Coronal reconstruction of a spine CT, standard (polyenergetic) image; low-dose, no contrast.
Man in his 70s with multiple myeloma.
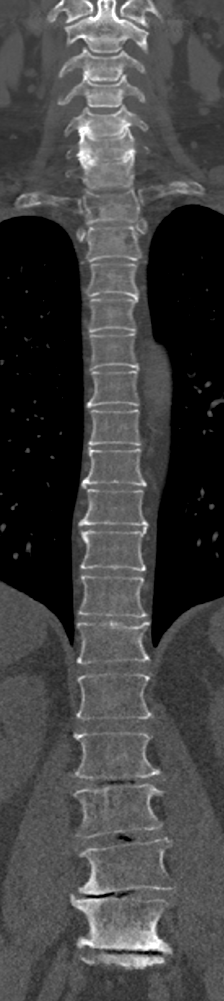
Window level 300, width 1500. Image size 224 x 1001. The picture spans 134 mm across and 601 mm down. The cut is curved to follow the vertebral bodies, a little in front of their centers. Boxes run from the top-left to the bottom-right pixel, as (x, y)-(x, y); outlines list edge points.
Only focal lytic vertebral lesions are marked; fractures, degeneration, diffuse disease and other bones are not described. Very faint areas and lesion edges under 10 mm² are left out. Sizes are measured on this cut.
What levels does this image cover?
The image shows C1 to L5.
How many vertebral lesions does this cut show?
Two focal osteolytic lesions.
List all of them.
- 6 x 5 mm focal osteolytic lesion, at (91, 209)-(98, 217).
- 7 x 5 mm focal osteolytic lesion, at (125, 233)-(132, 243).